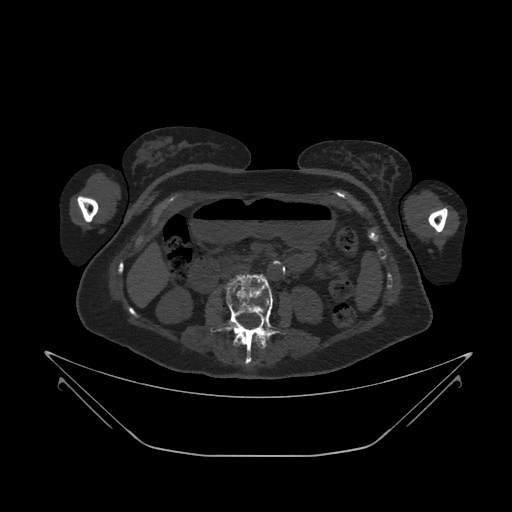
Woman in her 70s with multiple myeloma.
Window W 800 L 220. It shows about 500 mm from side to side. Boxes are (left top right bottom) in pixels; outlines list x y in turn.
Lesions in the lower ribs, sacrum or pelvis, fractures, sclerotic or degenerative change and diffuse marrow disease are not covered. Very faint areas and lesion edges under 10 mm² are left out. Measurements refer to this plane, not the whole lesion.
Axial CT slice of the trunk, 80 keV virtual monoenergetic image; unenhanced low-dose dual-energy scan.
The slice lies in the lumbar spine.
The slice cuts parts of L1 and L2.
Findings:
2.7 x 1.0 cm lytic lesion, at (231 285 240 311). 2.5 x 1.6 cm lytic lesion, seen as 3 separate areas, of which the first was measured, (248 288 269 307), (249 278 263 289) and (262 306 268 316).
In all, two lytic lesions on this image. Largest: 2.7 x 1.0 cm.